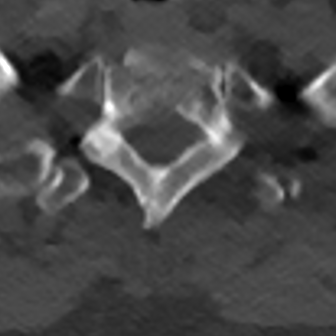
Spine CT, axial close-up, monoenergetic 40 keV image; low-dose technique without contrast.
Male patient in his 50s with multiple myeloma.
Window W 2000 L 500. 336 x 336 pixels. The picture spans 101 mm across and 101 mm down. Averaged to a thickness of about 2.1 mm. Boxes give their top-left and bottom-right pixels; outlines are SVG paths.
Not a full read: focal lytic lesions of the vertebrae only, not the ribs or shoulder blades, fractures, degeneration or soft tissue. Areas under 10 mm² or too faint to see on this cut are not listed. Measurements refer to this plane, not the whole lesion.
Region: thoracic spine.
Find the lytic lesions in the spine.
Focal lytic lesion, 8 x 4 mm, at x1=202 y1=86 x2=217 y2=112.